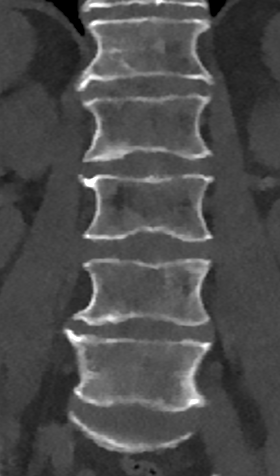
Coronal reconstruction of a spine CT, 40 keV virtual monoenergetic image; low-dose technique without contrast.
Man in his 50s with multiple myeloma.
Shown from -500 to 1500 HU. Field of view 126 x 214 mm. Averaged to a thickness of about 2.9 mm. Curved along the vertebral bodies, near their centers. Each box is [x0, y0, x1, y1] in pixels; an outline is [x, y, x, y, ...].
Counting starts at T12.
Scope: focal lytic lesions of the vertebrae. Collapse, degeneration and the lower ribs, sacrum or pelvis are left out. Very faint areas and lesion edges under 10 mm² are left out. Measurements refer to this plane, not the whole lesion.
Levels shown: T12 to L5.
Levels:
T12: [83, 0, 206, 9]
L1: [78, 18, 211, 88]
L2: [84, 94, 210, 161]
L3: [80, 173, 212, 240]
L4: [74, 259, 210, 325]
L5: [64, 330, 210, 410]
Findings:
1.0 x 0.7 cm osteolytic lesion, in 2 parts (size of the first), [171, 58, 192, 72] and [166, 43, 177, 52]. 1.2 x 0.8 cm osteolytic lesion, at [106, 184, 129, 209]. 0.6 x 0.3 cm osteolytic lesion, at [178, 199, 190, 205].
Total: three osteolytic lesions. The largest measures 1.2 x 0.8 cm.